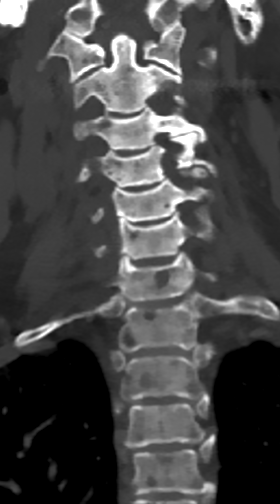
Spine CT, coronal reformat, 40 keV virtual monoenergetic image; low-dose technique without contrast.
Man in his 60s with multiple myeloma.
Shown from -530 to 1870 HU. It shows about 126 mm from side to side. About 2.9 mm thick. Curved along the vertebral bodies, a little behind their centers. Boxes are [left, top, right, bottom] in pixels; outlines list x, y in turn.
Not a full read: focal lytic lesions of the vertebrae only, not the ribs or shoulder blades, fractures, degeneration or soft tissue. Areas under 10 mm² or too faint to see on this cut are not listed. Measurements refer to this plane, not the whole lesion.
Levels shown: C1 to T5.
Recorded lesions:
Focal lytic lesion, 7 x 5 mm, at [97, 115, 110, 129]. Focal lytic lesion, 11 x 6 mm, at [156, 269, 173, 287]. Focal lytic lesion, 9 x 4 mm, at [123, 328, 133, 347]. 6 x 4 mm focal lytic lesion, at [144, 310, 155, 319]. 8 x 6 mm focal lytic lesion, in 2 parts (size of the first), [141, 373, 156, 387] and [125, 375, 131, 384]. 6 x 5 mm focal lytic lesion, at [187, 381, 198, 393]. Focal lytic lesion, 5 x 4 mm, at [146, 476, 156, 486]. Focal lytic lesion, 7 x 4 mm, at [157, 455, 171, 464]. 5 x 3 mm focal lytic lesion, at [190, 481, 201, 488].
Summary: nine focal lytic lesions. The largest measures 11 x 6 mm.